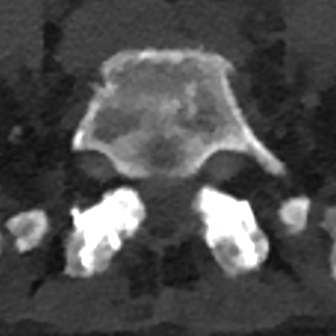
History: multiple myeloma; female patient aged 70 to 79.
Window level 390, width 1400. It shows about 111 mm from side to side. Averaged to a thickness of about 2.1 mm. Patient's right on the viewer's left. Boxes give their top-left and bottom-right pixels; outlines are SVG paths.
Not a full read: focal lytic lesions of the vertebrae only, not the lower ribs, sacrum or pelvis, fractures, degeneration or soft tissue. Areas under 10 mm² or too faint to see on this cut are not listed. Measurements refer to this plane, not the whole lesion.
Spine CT, axial close-up, 40 keV virtual monoenergetic image; non-contrast, dual-layer spectral CT.
Region: lumbar spine.
Spine lesions on this image:
| Label | Size on this cut | Position |
|---|---|---|
| focal osteolytic lesion | 16 x 11 mm | x1=94 y1=109 x2=137 y2=143 |
| focal osteolytic lesion | 11 x 8 mm | x1=147 y1=136 x2=174 y2=167 |
| focal osteolytic lesion | 17 x 8 mm | x1=177 y1=106 x2=226 y2=131 |